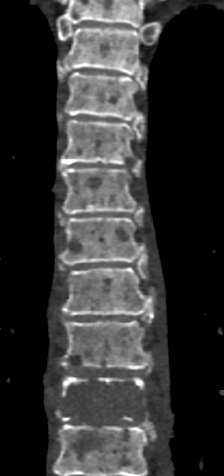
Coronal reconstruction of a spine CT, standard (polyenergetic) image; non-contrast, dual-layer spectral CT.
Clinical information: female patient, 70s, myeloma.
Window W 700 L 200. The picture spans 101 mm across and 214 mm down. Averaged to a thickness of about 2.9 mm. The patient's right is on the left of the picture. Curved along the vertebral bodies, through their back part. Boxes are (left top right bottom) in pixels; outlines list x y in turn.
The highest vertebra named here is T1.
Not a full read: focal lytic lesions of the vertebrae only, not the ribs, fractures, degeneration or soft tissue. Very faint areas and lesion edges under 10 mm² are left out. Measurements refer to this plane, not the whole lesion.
Vertebrae in view: T1 to T10.
Levels:
T1: (67 0 144 26)
T2: (65 28 140 74)
T3: (65 73 135 119)
T4: (61 121 131 163)
T5: (63 169 135 213)
T6: (61 218 140 263)
T7: (63 268 146 315)
T8: (61 321 149 368)
T9: (56 377 148 422)
T10: (54 425 146 475)
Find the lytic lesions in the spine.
0.7 x 0.5 cm focal osteolytic lesion, at (87 178 101 189). Focal osteolytic lesion, 0.7 x 0.6 cm, at (67 239 81 252). 0.7 x 0.4 cm focal osteolytic lesion, at (115 228 129 240). Focal osteolytic lesion, 0.7 x 0.5 cm, at (67 355 81 366). Focal osteolytic lesion, 3.7 x 1.9 cm, outline (89 377 95 377 107 385 111 382 132 381 140 391 138 406 144 410 142 420 137 422 131 417 120 415 121 407 118 404 102 402 89 402 83 407 81 414 69 415 69 403 65 399 67 390 70 386 87 383). Focal osteolytic lesion, 1.5 x 1.0 cm, at (73 430 99 459). Focal osteolytic lesion, 0.4 x 0.4 cm, at (121 456 129 465). 0.5 x 0.3 cm focal osteolytic lesion, at (122 430 129 440).
Total: eight focal osteolytic lesions. The largest measures 3.7 x 1.9 cm.